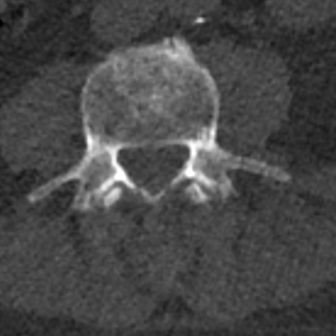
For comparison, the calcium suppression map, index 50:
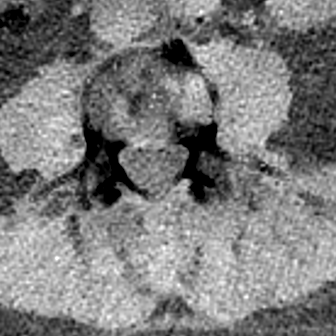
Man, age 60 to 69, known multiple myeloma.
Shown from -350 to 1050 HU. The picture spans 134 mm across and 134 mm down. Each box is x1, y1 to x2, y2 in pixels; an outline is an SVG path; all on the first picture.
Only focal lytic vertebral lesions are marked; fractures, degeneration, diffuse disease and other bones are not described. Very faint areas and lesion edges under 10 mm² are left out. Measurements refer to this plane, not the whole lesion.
Top picture: axial CT slice, enlarged on the vertebra, standard (polyenergetic) image; low-dose, no contrast.
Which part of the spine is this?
The slice lies in the lumbar spine.
Levels in the slice: L3 and L4.
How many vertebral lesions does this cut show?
One lytic lesion.
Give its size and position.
Lytic lesion, 21 mm, at x1=175 y1=76 x2=211 y2=124.